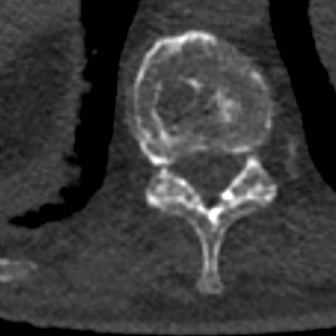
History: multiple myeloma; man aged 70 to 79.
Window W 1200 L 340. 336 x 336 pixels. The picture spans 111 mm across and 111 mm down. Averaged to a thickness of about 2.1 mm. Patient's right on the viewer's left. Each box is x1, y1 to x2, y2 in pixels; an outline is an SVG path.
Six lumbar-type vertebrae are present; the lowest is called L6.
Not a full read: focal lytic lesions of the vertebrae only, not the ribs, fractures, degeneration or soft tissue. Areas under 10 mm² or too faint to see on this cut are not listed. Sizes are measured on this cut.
Axial CT slice, enlarged on the vertebra, standard (polyenergetic) image; low-dose, no contrast.
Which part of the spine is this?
The slice lies in the thoracic spine.
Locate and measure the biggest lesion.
- 15 mm focal osteolytic lesion, at x1=158 y1=81 x2=193 y2=124.